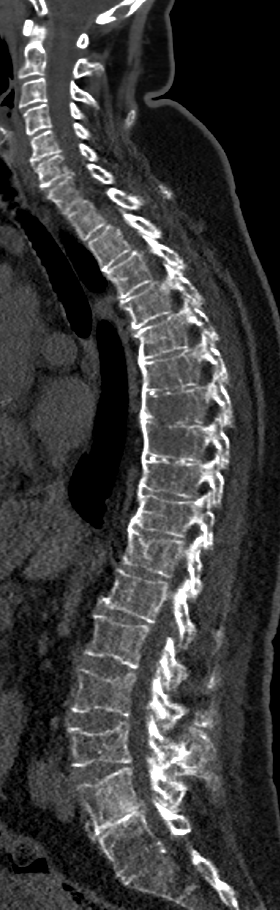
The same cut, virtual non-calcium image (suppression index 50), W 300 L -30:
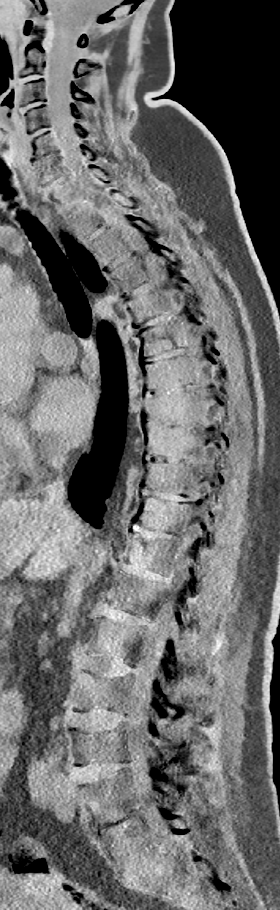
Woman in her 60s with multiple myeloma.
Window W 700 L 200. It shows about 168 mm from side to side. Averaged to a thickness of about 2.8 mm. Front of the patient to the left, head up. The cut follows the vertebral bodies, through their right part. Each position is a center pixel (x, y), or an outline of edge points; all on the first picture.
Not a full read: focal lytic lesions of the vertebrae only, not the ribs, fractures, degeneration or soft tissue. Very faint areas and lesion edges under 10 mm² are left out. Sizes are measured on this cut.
First image: sagittal reconstruction of a spine CT, conventional image; unenhanced low-dose dual-energy scan.
Levels shown: C1 to L5.
Recorded lesions:
| Label | Size on this cut | Position |
|---|---|---|
| focal osteolytic lesion | 10 x 6 mm | center (130, 277) |
| focal osteolytic lesion | 12 x 4 mm | center (137, 311) |
| focal osteolytic lesion | 28 x 17 mm, about 40 HU inside | in 3 parts (size of the first), outline (151, 426) (171, 430) (183, 429) (186, 436) (193, 437) (193, 444) (189, 447) (181, 448) (179, 455) (163, 453) (161, 450) (150, 445) (149, 431), outline (160, 396) (183, 396) (187, 401) (183, 412) (184, 416) (177, 420) (157, 419) (149, 410) (147, 399) (154, 398) (157, 400) and center (199, 440) |
| focal osteolytic lesion | 20 x 13 mm, about 50 HU inside | outline (159, 464) (171, 465) (176, 471) (180, 469) (181, 474) (179, 478) (176, 480) (171, 480) (169, 484) (165, 483) (162, 485) (157, 483) (155, 478) (149, 479) (152, 473) (149, 466) (154, 468) |
| focal osteolytic lesion | 8 x 5 mm | in 2 parts (size of the first), center (149, 503) and center (167, 510) |
| focal osteolytic lesion | 12 x 8 mm, about 30 HU inside | center (84, 747) |
| focal osteolytic lesion | 10 x 5 mm | center (93, 807) |
| focal osteolytic lesion | 7 x 4 mm | center (145, 837) |